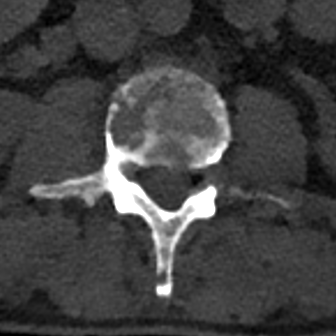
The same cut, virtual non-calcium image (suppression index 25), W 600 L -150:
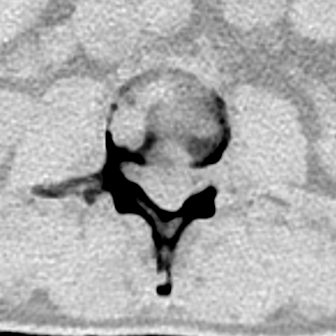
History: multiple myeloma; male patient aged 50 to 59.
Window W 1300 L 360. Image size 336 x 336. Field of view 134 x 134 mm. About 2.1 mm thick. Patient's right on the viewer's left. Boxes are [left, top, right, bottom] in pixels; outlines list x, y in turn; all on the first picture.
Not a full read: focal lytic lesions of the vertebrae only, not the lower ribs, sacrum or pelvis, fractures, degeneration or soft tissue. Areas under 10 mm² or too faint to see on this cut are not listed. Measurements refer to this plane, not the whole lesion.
Top picture: axial CT of the spine, zoomed in, 40 keV virtual monoenergetic image; low-dose, no contrast.
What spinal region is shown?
The slice lies in the lumbar spine.
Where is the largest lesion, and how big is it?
Lytic lesion, 34 by 20 mm, outline [162, 75, 169, 79, 170, 86, 174, 89, 174, 104, 166, 113, 166, 101, 158, 98, 153, 104, 153, 109, 148, 108, 144, 112, 144, 139, 134, 149, 128, 145, 116, 144, 108, 126, 113, 112, 120, 109, 117, 97, 129, 108, 133, 108, 141, 96, 141, 87, 145, 95, 148, 82, 153, 85].
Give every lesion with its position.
Lytic lesion, 34 by 20 mm, outline [162, 75, 169, 79, 170, 86, 174, 89, 174, 104, 166, 113, 166, 101, 158, 98, 153, 104, 153, 109, 148, 108, 144, 112, 144, 139, 134, 149, 128, 145, 116, 144, 108, 126, 113, 112, 120, 109, 117, 97, 129, 108, 133, 108, 141, 96, 141, 87, 145, 95, 148, 82, 153, 85].
Lytic lesion, 5 by 4 mm, at [154, 273, 165, 283].
Lytic lesion, 12 by 7 mm, outline [173, 140, 176, 145, 183, 144, 187, 154, 193, 154, 193, 159, 188, 165, 183, 165, 172, 155, 167, 154, 168, 145, 170, 145, 171, 149, 173, 147].
Lytic lesion, 12 by 10 mm, outline [201, 109, 208, 111, 213, 118, 216, 124, 216, 132, 214, 134, 203, 132, 201, 137, 194, 132, 192, 127, 203, 123].